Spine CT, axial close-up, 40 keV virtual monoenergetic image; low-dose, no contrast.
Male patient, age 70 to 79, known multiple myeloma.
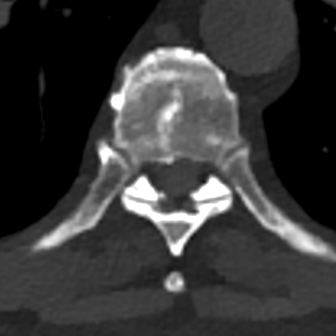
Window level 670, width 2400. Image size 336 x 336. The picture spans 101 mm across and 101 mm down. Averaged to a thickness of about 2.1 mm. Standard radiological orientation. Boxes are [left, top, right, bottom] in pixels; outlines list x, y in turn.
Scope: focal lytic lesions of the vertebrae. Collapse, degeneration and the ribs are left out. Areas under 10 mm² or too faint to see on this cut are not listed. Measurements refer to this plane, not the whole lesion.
Region: thoracic spine.
Spine lesions on this image:
No lytic lesion was outlined on this cut.